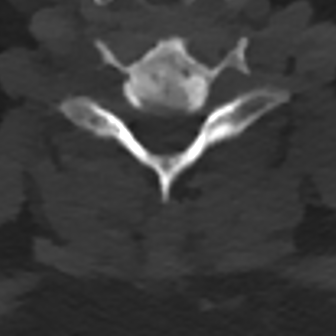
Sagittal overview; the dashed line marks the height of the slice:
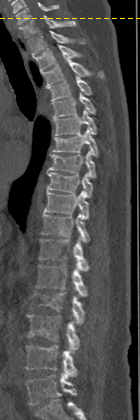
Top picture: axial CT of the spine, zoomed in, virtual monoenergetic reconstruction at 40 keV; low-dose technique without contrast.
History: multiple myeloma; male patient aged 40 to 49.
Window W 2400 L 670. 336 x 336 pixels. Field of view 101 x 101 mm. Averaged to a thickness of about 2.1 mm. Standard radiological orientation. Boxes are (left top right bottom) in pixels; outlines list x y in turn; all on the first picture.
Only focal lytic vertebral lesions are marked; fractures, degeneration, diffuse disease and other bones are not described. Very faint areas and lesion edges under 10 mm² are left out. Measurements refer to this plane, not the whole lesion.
The slice cuts parts of C6 and C7.
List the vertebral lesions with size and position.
No lytic lesion was outlined on this cut.